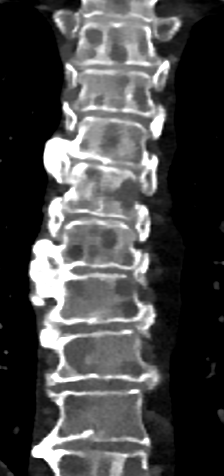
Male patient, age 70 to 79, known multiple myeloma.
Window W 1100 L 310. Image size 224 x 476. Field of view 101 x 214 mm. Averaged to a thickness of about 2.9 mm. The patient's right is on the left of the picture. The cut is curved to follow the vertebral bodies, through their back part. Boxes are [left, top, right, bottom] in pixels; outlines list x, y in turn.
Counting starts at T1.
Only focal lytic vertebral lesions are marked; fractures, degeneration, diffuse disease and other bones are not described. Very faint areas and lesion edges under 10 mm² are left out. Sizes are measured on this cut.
Coronal CT reformat of the spine, monoenergetic 40 keV image; low-dose technique without contrast.
Vertebrae in view: T1 to T10.
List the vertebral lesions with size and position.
Lytic lesion, 13 mm, at [85, 28, 102, 57]. Lytic lesion, 9 mm, at [110, 44, 126, 62]. 8 mm lytic lesion, at [138, 36, 147, 53]. 6 mm lytic lesion, at [94, 94, 103, 105]. Lytic lesion, 7 mm, at [113, 76, 128, 86]. Lytic lesion, 12 mm, at [133, 87, 147, 110]. Lytic lesion, 14 mm, outline [111, 123, 116, 123, 120, 128, 117, 132, 119, 134, 119, 141, 114, 147, 103, 150, 101, 146, 104, 142, 103, 136, 105, 130]. 6 mm lytic lesion, at [88, 169, 97, 179]. 13 mm lytic lesion, outline [129, 179, 135, 184, 137, 189, 134, 194, 132, 206, 130, 208, 125, 208, 120, 204, 116, 192, 122, 182]. 8 mm lytic lesion, at [67, 245, 82, 259]. Lytic lesion, 9 mm, at [101, 230, 115, 248]. Lytic lesion, 5 mm, at [124, 256, 132, 264]. 8 mm lytic lesion, at [67, 281, 83, 296]. Lytic lesion, 9 mm, seen as 2 separate areas, of which the first was measured, [115, 279, 132, 295] and [122, 300, 137, 316]. 18 mm lytic lesion, outline [88, 336, 93, 338, 93, 348, 84, 357, 85, 371, 77, 372, 75, 368, 68, 364, 64, 355, 64, 347, 72, 339]. Lytic lesion, 10 mm, at [120, 363, 141, 376]. 12 mm lytic lesion, outline [68, 395, 74, 395, 84, 399, 82, 408, 79, 409, 75, 417, 71, 419, 66, 416, 66, 406, 64, 404, 64, 399]. 13 mm lytic lesion, outline [66, 455, 82, 458, 87, 466, 86, 470, 76, 474, 64, 471, 59, 466, 59, 463]. Partly visible lytic lesion, outline [132, 457, 140, 458, 143, 475, 123, 475, 125, 461, 127, 458].
Summary: 19 lytic lesions.